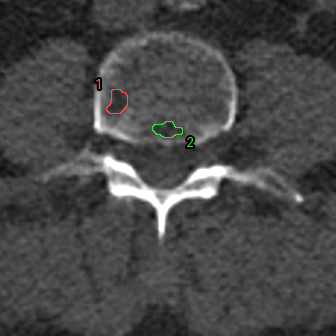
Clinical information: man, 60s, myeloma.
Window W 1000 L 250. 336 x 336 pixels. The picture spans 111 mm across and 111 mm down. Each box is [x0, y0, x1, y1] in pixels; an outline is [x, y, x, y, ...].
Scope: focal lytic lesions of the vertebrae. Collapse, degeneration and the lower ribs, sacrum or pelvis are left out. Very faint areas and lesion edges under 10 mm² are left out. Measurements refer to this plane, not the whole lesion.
Axial CT of the spine, zoomed in, conventional image; unenhanced low-dose dual-energy scan.
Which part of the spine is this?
The slice lies in the lumbar spine.
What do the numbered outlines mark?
1. 8 mm lytic lesion, outline [113, 90, 119, 90, 126, 96, 126, 104, 119, 112, 110, 112, 107, 109, 112, 102].
2. 10 mm lytic lesion, at [153, 122, 181, 136].